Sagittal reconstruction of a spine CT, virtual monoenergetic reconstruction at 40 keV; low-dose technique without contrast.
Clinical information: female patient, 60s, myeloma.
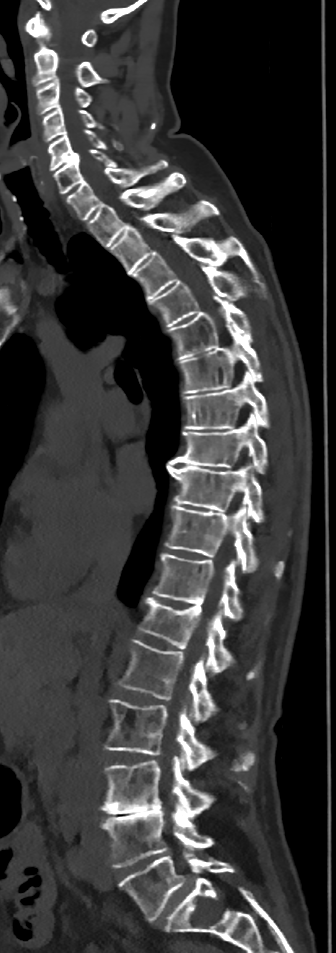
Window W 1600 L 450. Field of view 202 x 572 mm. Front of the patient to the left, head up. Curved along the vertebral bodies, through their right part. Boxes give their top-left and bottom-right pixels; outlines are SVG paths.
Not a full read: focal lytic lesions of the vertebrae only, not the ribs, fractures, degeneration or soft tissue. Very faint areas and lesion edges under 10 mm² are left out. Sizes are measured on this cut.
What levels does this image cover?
Levels shown: C1 to L5.
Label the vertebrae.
C1: x1=26 y1=14 x2=95 y2=46; C2: x1=33 y1=49 x2=103 y2=86; C3: x1=36 y1=80 x2=90 y2=112; C4: x1=43 y1=107 x2=95 y2=140; C5: x1=48 y1=131 x2=120 y2=170; C6: x1=54 y1=149 x2=115 y2=193; C7: x1=67 y1=161 x2=167 y2=219; T1: x1=87 y1=173 x2=185 y2=246; T2: x1=111 y1=202 x2=217 y2=273; T3: x1=134 y1=235 x2=251 y2=298; T4: x1=151 y1=267 x2=244 y2=326; T5: x1=170 y1=298 x2=250 y2=357; T6: x1=181 y1=330 x2=261 y2=392; T7: x1=185 y1=374 x2=268 y2=428; T8: x1=170 y1=415 x2=266 y2=473; T9: x1=167 y1=463 x2=263 y2=522; T10: x1=165 y1=506 x2=283 y2=576; T11: x1=154 y1=555 x2=240 y2=620; T12: x1=139 y1=598 x2=253 y2=677; L1: x1=119 y1=641 x2=214 y2=721; L2: x1=105 y1=701 x2=253 y2=769; L3: x1=103 y1=758 x2=211 y2=817; L4: x1=103 y1=808 x2=212 y2=867; L5: x1=120 y1=854 x2=230 y2=920
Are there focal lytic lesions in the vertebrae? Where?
Focal lytic lesion, 0.6 x 0.3 cm, at x1=42 y1=90 x2=52 y2=94.
Focal lytic lesion, 0.9 x 0.7 cm, at x1=59 y1=173 x2=71 y2=186.
Focal lytic lesion, 0.6 x 0.4 cm, seen as 2 separate areas, of which the first was measured, x1=92 y1=222 x2=100 y2=229 and x1=100 y1=232 x2=110 y2=237.
Focal lytic lesion, 0.6 x 0.4 cm, at x1=100 y1=208 x2=107 y2=216.
Focal lytic lesion, 1.2 x 0.7 cm, at x1=192 y1=244 x2=211 y2=256.
Focal lytic lesion, 0.5 x 0.3 cm, at x1=170 y1=296 x2=177 y2=301.
Focal lytic lesion, 1.8 x 1.2 cm, seen as 2 separate areas, of which the first was measured, x1=184 y1=324 x2=208 y2=350 and x1=199 y1=318 x2=212 y2=331.
Focal lytic lesion, 0.7 x 0.3 cm, at x1=199 y1=359 x2=204 y2=370.
Focal lytic lesion, 1.0 x 0.3 cm, at x1=218 y1=367 x2=222 y2=383.
Focal lytic lesion, 1.4 x 0.5 cm, seen as 2 separate areas, of which the first was measured, x1=206 y1=404 x2=215 y2=425 and x1=201 y1=406 x2=206 y2=419.
Focal lytic lesion, 0.9 x 0.5 cm, at x1=215 y1=475 x2=222 y2=488.
Focal lytic lesion, 0.8 x 0.3 cm, at x1=187 y1=518 x2=191 y2=530.
Focal lytic lesion, 1.9 x 0.9 cm, seen as 2 separate areas, of which the first was measured, outline M128 709L134 711L133 721L134 727L136 729L131 730L129 740H125V733L121 731V723Z and x1=117 y1=706 x2=123 y2=713.
Focal lytic lesion, 1.4 x 0.8 cm, at x1=144 y1=709 x2=160 y2=727.
Focal lytic lesion, 0.8 x 0.6 cm, seen as 2 separate areas, of which the first was measured, x1=142 y1=772 x2=152 y2=784 and x1=129 y1=776 x2=136 y2=782.
Focal lytic lesion, 0.6 x 0.5 cm, at x1=140 y1=843 x2=148 y2=852.
Focal lytic lesion, 1.4 x 0.7 cm, at x1=131 y1=878 x2=148 y2=896.
Focal lytic lesion, 0.9 x 0.6 cm, at x1=147 y1=869 x2=160 y2=881.